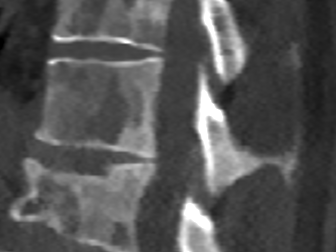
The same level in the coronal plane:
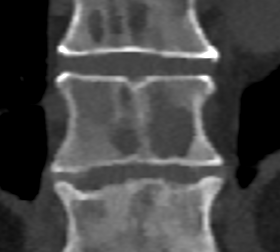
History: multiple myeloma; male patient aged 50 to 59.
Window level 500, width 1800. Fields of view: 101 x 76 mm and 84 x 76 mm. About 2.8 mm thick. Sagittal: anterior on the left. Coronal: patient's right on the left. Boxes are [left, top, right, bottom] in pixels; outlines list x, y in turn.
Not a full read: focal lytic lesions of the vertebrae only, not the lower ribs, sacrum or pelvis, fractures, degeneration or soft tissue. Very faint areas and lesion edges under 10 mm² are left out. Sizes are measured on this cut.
Spine CT, one level in sagittal and coronal reformats, virtual monoenergetic reconstruction at 40 keV; low-dose technique without contrast.
Thoracic and lumbar spine.
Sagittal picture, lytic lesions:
Focal lytic lesion, partly visible, outline [89, 0, 105, 0, 102, 11, 92, 22, 95, 28, 86, 34, 72, 32, 67, 26, 73, 21, 79, 25, 82, 20, 91, 20, 94, 17, 92, 13, 81, 11, 82, 2]. 7 by 4 mm focal lytic lesion, at [109, 23, 130, 36]. 22 by 11 mm focal lytic lesion, outline [113, 72, 117, 73, 117, 90, 127, 100, 127, 120, 114, 142, 109, 143, 99, 137, 82, 137, 85, 122, 89, 117, 98, 115, 103, 107, 103, 93]. Focal lytic lesion, 10 by 4 mm, seen as 3 separate areas, of which the first was measured, [20, 197, 49, 214], [38, 180, 52, 195] and [63, 196, 77, 208]. Focal lytic lesion, 8 by 6 mm, at [112, 222, 130, 248].
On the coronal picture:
Partly visible focal lytic lesion, seen as 3 separate areas, [128, 0, 145, 43], [88, 10, 102, 41] and [110, 9, 121, 34]. Focal lytic lesion, 5 by 3 mm, at [152, 39, 167, 49]. Focal lytic lesion, partly visible, at [177, 0, 186, 15]. Focal lytic lesion, 10 by 8 mm, seen as 2 separate areas, of which the first was measured, [110, 121, 139, 155] and [119, 88, 130, 106]. Focal lytic lesion, 21 by 15 mm, at [144, 89, 193, 158].
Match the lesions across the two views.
Sagittal [109, 23, 130, 36] matches coronal [152, 39, 167, 49]; AP 6 mm, transverse 5 mm, craniocaudal 4 mm.
Sagittal [82, 72, 127, 143] matches coronal [144, 89, 193, 158]; AP 14 mm, transverse 15 mm, craniocaudal 21 mm.